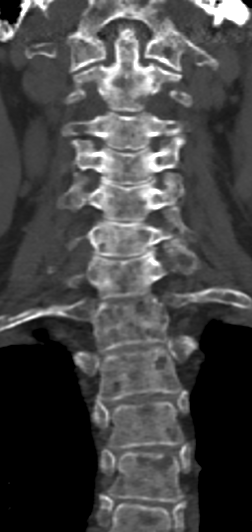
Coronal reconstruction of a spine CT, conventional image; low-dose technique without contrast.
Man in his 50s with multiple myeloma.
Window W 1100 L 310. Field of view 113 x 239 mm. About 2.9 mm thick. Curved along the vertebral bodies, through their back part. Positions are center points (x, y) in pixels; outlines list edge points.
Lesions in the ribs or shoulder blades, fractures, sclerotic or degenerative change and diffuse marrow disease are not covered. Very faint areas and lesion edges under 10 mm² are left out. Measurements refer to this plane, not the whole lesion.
The image shows C1 to T5.
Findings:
Focal osteolytic lesion, 7 x 3 mm, at center (122, 285).
Focal osteolytic lesion, 8 x 6 mm, at center (141, 307).
Focal osteolytic lesion, 7 x 5 mm, seen as 2 separate areas, of which the first was measured, center (161, 363) and center (167, 379).
Focal osteolytic lesion, 8 x 4 mm, at center (147, 409).
Focal osteolytic lesion, 12 x 7 mm, at center (128, 485).
Focal osteolytic lesion, 16 x 10 mm, outline (166, 455) (169, 455) (172, 458) (172, 463) (168, 466) (164, 476) (159, 470) (150, 466) (139, 465) (136, 461) (138, 457) (145, 457) (152, 462) (156, 462).
Focal osteolytic lesion, 9 x 5 mm, at center (149, 519).